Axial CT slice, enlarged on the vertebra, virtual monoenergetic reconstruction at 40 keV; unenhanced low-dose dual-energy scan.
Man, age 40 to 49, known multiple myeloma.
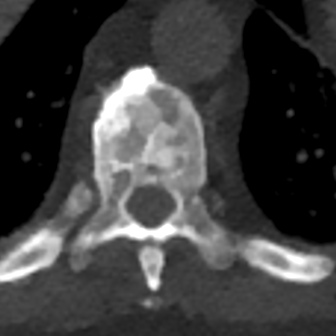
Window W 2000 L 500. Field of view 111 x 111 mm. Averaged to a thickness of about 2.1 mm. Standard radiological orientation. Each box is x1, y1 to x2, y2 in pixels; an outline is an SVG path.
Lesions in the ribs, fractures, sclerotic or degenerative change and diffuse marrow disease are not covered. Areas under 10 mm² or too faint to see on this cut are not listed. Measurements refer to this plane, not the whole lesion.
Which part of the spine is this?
Region: thoracic spine.
The vertebra's cross-section is at x1=71 y1=67 x2=232 y2=269.
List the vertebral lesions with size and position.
7 x 5 mm osteolytic lesion, at x1=113 y1=170 x2=129 y2=189.